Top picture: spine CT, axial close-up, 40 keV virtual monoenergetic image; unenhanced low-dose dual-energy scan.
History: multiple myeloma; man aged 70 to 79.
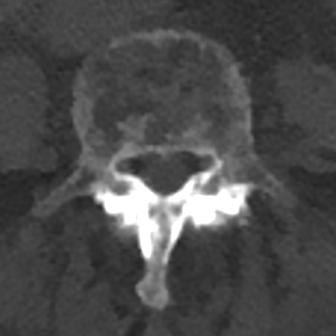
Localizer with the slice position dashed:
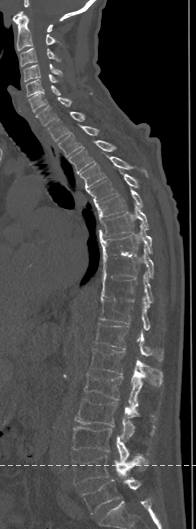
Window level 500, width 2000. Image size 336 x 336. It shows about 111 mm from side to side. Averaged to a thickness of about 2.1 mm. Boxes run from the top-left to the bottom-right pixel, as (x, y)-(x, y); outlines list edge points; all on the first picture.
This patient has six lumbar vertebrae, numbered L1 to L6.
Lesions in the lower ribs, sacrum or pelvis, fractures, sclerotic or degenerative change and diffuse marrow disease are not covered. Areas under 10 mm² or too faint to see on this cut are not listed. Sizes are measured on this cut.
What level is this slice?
The slice cuts parts of L4 and L5.
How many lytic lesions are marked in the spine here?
Six focal osteolytic lesions.
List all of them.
- 7 by 4 mm focal osteolytic lesion, at (76, 169)-(93, 188).
- 31 by 20 mm focal osteolytic lesion, in 2 parts (size of the first), outline (97, 61) (110, 66) (121, 88) (127, 86) (131, 95) (140, 101) (149, 99) (154, 107) (150, 112) (141, 115) (133, 112) (125, 120) (115, 122) (122, 137) (114, 143) (115, 150) (110, 155) (106, 146) (106, 135) (94, 122) (94, 108) (97, 99) (108, 90) (98, 83) (102, 77) (109, 77) (112, 72) (95, 73) (94, 64) and (134, 68)-(170, 85).
- 15 by 9 mm focal osteolytic lesion, at (144, 114)-(184, 144).
- 11 by 9 mm focal osteolytic lesion, at (168, 39)-(199, 67).
- 5 by 3 mm focal osteolytic lesion, at (180, 80)-(191, 91).
- 10 by 7 mm focal osteolytic lesion, at (203, 101)-(228, 128).